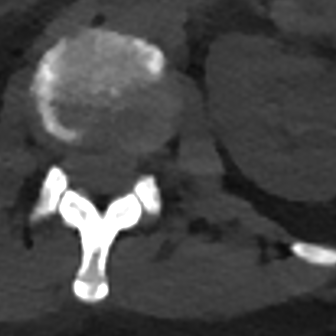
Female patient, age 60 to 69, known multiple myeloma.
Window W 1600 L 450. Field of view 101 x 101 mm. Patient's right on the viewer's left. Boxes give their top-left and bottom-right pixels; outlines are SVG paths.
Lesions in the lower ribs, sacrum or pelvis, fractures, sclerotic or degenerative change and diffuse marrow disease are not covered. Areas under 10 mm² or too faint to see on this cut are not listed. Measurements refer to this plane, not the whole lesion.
Transverse CT image centered on the spine, 40 keV virtual monoenergetic image; unenhanced low-dose dual-energy scan.
The slice lies in the lumbar spine.
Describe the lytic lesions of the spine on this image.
No focal lytic lesion is marked on this image.